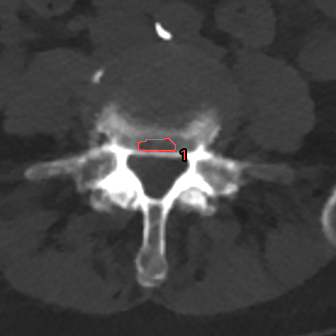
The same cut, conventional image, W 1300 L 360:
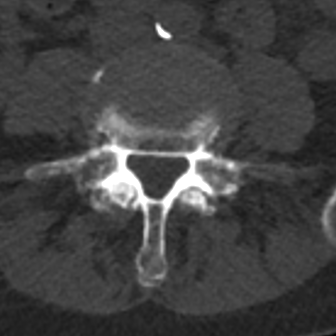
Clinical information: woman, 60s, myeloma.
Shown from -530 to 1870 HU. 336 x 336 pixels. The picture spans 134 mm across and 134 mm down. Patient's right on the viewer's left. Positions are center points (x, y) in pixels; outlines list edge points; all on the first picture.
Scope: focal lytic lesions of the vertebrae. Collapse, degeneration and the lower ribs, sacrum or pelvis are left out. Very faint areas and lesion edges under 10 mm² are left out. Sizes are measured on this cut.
Top picture: spine CT, axial close-up, virtual monoenergetic reconstruction at 40 keV; low-dose, no contrast.
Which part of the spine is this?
Lumbar spine.
The slice cuts parts of L4 and L5.
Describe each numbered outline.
1. Focal lytic lesion, 14 by 4 mm, at center (156, 144).